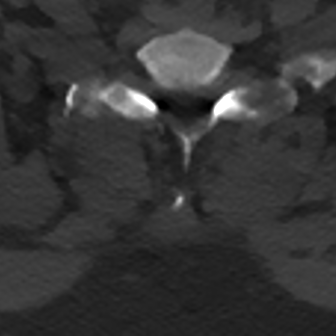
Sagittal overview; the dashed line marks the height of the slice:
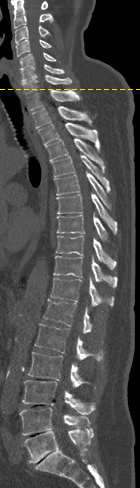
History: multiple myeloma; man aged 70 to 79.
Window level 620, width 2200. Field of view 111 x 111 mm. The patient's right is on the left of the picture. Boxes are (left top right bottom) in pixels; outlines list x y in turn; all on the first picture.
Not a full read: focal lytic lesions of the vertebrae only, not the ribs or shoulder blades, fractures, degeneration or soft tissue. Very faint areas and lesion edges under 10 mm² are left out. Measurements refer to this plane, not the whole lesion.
First image: axial CT slice, enlarged on the vertebra, monoenergetic 40 keV image; low-dose, no contrast.
Levels in the slice: C7 and T1.
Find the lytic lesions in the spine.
No lytic lesion was outlined on this cut.